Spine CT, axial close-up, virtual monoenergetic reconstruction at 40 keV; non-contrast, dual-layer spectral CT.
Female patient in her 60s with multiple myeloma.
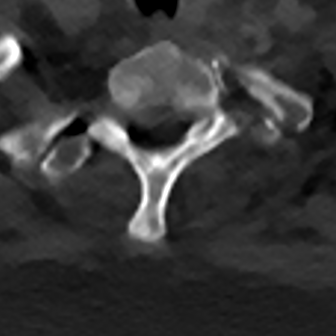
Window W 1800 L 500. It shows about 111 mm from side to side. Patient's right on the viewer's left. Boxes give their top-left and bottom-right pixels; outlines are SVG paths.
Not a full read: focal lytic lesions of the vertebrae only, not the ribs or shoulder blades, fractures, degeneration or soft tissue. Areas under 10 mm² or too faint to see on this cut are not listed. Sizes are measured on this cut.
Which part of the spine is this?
The slice lies in the thoracic spine.
Levels in the slice: T1 and T2.
T1 lies at x1=98 y1=44 x2=279 y2=241.
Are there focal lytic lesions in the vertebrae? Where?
Osteolytic lesion, 1.3 x 0.7 cm, outline M183 60L205 74L208 80V89L205 92L192 79L183 83L177 77Z.